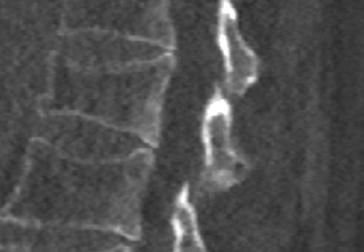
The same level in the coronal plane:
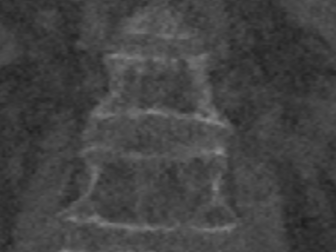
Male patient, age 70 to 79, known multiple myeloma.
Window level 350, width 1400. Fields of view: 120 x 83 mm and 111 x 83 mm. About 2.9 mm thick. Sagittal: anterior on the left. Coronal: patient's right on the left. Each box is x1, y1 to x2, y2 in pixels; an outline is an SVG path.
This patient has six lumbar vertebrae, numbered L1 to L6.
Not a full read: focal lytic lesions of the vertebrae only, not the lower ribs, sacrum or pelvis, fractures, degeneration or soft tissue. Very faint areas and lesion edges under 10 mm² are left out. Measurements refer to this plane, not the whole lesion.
Spine CT, one level in sagittal and coronal reformats, standard (polyenergetic) image; low-dose, no contrast.
Lumbar spine.
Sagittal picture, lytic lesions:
| Finding | Size | Location |
|---|---|---|
| focal osteolytic lesion | 1.1 x 0.7 cm | x1=51 y1=76 x2=71 y2=108 |
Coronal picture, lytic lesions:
| Finding | Size | Location |
|---|---|---|
| focal osteolytic lesion | 1.2 x 0.9 cm | x1=164 y1=81 x2=194 y2=113 |
| focal osteolytic lesion | 0.6 x 0.4 cm | x1=166 y1=166 x2=177 y2=182 |
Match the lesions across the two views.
The lesion at x1=51 y1=76 x2=71 y2=108 (sagittal) is the one at x1=164 y1=81 x2=194 y2=113 (coronal): 7 mm front to back, 10 mm side to side, 11 mm tall.